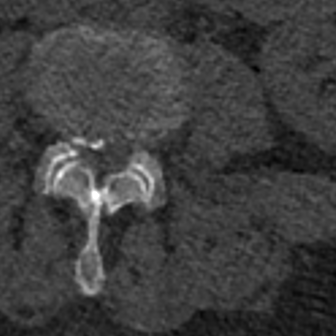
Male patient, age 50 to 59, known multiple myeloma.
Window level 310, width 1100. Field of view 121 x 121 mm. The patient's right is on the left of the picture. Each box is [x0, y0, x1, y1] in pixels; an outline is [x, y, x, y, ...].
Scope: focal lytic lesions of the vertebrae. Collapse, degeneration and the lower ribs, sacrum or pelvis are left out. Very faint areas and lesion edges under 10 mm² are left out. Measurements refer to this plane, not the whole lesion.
Axial CT slice, enlarged on the vertebra, conventional image; non-contrast, dual-layer spectral CT.
Region: lumbar spine.
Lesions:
No lytic lesion was outlined on this cut.